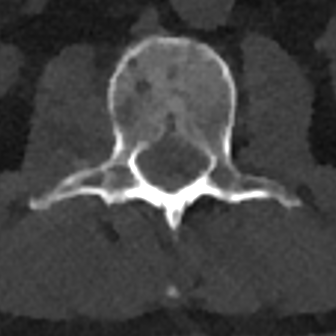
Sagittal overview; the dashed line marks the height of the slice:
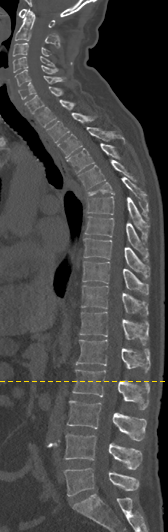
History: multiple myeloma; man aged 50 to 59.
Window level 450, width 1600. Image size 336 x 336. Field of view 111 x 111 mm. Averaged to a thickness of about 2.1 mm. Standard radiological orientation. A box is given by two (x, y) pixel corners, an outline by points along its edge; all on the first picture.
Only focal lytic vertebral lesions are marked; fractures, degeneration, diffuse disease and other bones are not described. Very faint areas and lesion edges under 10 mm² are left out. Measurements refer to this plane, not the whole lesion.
First image: transverse CT image centered on the spine, monoenergetic 40 keV image; non-contrast, dual-layer spectral CT.
The slice passes through L2.
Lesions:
- Lytic lesion, 10 x 6 mm, at (116, 98)-(135, 125).
- Lytic lesion, 5 x 5 mm, at (137, 79)-(151, 93).